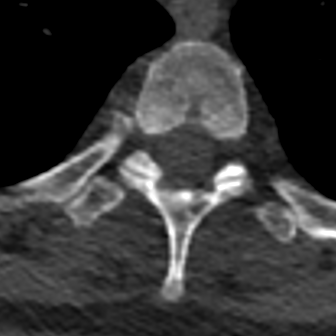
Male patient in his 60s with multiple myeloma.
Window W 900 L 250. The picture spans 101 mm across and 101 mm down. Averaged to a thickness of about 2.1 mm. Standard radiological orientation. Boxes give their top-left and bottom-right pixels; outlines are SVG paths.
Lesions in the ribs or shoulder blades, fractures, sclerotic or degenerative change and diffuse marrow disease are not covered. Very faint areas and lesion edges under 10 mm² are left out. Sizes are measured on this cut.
Axial CT slice, enlarged on the vertebra, standard (polyenergetic) image; low-dose, no contrast.
Thoracic spine.
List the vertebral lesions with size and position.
No lytic lesion is recorded on this cut.